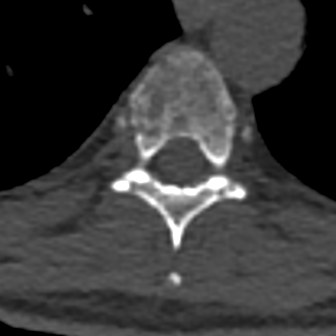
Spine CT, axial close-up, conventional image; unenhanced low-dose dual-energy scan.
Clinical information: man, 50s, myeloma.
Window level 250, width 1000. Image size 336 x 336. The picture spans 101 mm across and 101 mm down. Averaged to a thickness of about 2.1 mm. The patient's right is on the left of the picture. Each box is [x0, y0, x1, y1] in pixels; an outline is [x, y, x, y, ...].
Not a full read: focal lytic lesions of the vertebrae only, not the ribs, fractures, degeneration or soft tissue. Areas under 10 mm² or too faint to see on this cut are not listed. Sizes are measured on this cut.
Thoracic spine.
The vertebra's cross-section is at [112, 48, 244, 246].
Spine lesions on this image:
- Focal lytic lesion, 8 x 4 mm, outline [153, 94, 163, 96, 163, 108, 155, 119, 149, 119, 148, 108].
- Focal lytic lesion, 10 x 4 mm, outline [202, 81, 208, 82, 209, 89, 215, 95, 214, 112, 207, 112, 206, 92, 200, 88].